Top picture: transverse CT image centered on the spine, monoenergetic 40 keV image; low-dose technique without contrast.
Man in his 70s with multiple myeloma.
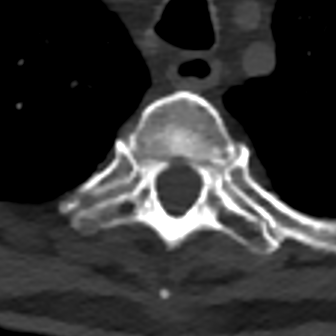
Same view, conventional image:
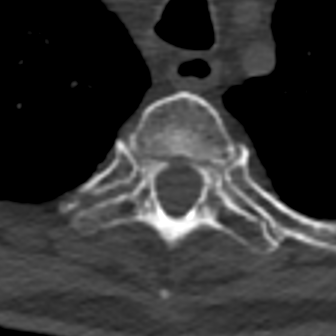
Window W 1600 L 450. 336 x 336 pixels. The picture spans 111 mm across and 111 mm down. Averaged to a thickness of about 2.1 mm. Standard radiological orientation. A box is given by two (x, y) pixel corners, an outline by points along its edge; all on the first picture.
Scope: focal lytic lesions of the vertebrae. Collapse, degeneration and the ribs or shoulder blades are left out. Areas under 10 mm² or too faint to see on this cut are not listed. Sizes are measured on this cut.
Region: thoracic spine.
Levels in the slice: T2 and T3.
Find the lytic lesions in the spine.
No lytic lesion is recorded on this cut.